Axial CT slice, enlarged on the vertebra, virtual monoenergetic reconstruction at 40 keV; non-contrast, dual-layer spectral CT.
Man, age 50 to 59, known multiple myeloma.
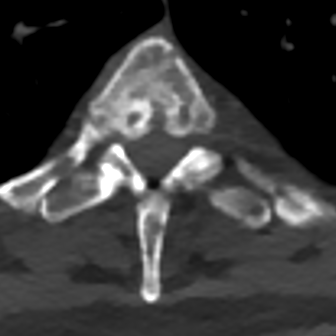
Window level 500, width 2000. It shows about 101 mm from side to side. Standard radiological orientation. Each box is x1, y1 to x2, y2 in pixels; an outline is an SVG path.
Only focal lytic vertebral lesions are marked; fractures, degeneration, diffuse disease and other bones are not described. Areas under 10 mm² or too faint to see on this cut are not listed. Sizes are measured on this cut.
The slice lies in the thoracic spine.
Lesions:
12 mm focal lytic lesion, seen as 3 separate areas, of which the first was measured, outline M173 67L185 78L191 93L189 104L173 90L170 81L161 78L166 70Z, outline M155 46L162 48L161 58L147 68H136L142 56H153L151 50Z and x1=179 y1=108 x2=190 y2=123.
Total: one focal lytic lesion.